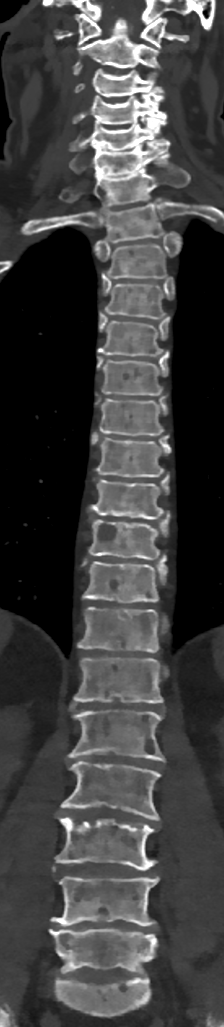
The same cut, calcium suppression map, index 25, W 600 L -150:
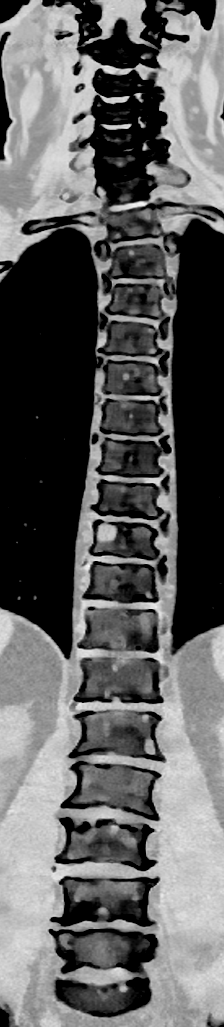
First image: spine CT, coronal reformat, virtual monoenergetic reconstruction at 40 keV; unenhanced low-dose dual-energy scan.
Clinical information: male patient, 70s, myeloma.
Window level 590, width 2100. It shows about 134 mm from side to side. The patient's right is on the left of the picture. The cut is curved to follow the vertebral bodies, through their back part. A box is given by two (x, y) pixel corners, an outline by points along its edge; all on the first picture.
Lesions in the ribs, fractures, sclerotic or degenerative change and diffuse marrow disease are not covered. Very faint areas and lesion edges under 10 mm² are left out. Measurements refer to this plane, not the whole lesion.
The image shows C1 to L5.
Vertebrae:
C1: (54, 13)-(188, 47); C2: (73, 20)-(159, 74); C3: (75, 69)-(162, 97); C4: (72, 93)-(166, 124); C5: (71, 118)-(165, 150); C6: (69, 140)-(169, 176); C7: (59, 157)-(190, 205); T1: (102, 203)-(163, 242); T2: (107, 244)-(166, 278); T3: (105, 284)-(164, 319); T4: (100, 321)-(161, 356); T5: (102, 360)-(162, 395); T6: (100, 400)-(162, 435); T7: (97, 438)-(162, 476); T8: (92, 481)-(164, 519); T9: (89, 521)-(159, 559); T10: (82, 562)-(158, 602); T11: (77, 607)-(158, 651); T12: (74, 658)-(162, 702); L1: (69, 710)-(164, 760); L2: (61, 762)-(159, 819); L3: (56, 818)-(155, 869); L4: (51, 877)-(159, 924); L5: (50, 930)-(156, 972)
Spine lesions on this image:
Lytic lesion, 7 by 4 mm, at (97, 187)-(105, 197). Lytic lesion, 6 by 4 mm, at (134, 370)-(141, 378). 4 by 3 mm lytic lesion, at (120, 486)-(125, 491). 12 by 10 mm lytic lesion, at (98, 524)-(115, 540). 7 by 5 mm lytic lesion, at (110, 580)-(118, 589). 6 by 3 mm lytic lesion, at (89, 731)-(94, 738). Lytic lesion, 6 by 4 mm, at (103, 720)-(109, 729). Lytic lesion, 5 by 4 mm, at (142, 715)-(148, 721). 10 by 6 mm lytic lesion, at (144, 739)-(154, 753). Lytic lesion, 10 by 6 mm, seen as 2 separate areas, of which the first was measured, (83, 832)-(96, 843) and (71, 834)-(78, 843). Lytic lesion, 6 by 3 mm, at (98, 907)-(107, 912).
In all, eleven lytic lesions on this image. The largest measures 12 by 10 mm.